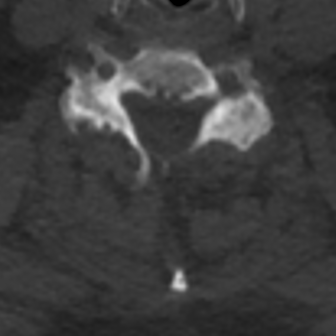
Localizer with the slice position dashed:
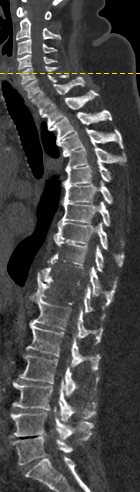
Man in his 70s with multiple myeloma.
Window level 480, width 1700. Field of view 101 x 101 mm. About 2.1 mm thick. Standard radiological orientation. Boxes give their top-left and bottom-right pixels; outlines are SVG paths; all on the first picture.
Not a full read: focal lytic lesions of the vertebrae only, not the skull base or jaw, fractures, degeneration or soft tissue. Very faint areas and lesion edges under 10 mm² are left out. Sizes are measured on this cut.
First image: spine CT, axial close-up, standard (polyenergetic) image; low-dose technique without contrast.
The slice cuts parts of C5 and C6.
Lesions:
No lytic lesion was outlined on this cut.